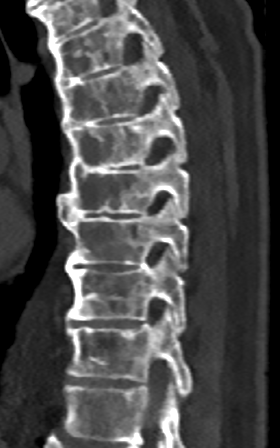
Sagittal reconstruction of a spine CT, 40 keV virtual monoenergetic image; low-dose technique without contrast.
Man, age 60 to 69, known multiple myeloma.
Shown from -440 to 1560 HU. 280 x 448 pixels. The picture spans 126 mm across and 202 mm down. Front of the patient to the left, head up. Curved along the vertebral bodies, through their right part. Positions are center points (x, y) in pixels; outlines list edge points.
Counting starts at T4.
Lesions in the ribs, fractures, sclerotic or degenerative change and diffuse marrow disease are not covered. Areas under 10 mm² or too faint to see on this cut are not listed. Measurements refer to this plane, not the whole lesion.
The image shows T4 to L1.
Lesions:
6 x 3 mm osteolytic lesion, at center (75, 7). Osteolytic lesion, 16 x 10 mm, outline (68, 41) (72, 41) (72, 46) (70, 48) (70, 55) (72, 57) (88, 57) (90, 59) (87, 69) (77, 75) (74, 75) (71, 70) (65, 66) (63, 60) (63, 57) (68, 54) (63, 51) (63, 46). Osteolytic lesion, 18 x 11 mm, outline (75, 89) (83, 89) (85, 95) (99, 102) (103, 110) (103, 115) (96, 117) (95, 111) (89, 108) (91, 103) (87, 101) (86, 107) (79, 117) (78, 112) (71, 103). 17 x 13 mm osteolytic lesion, at center (96, 148). Osteolytic lesion, 27 x 16 mm, outline (89, 175) (100, 178) (134, 177) (135, 181) (131, 183) (128, 189) (122, 189) (118, 192) (117, 207) (111, 207) (110, 199) (105, 198) (96, 209) (89, 209) (82, 206) (82, 198) (78, 193) (78, 182). 16 x 12 mm osteolytic lesion, at center (96, 235). Osteolytic lesion, 8 x 5 mm, at center (106, 342).
Total: seven osteolytic lesions. The largest measures 27 x 16 mm.